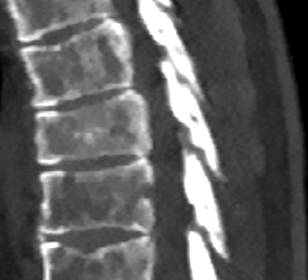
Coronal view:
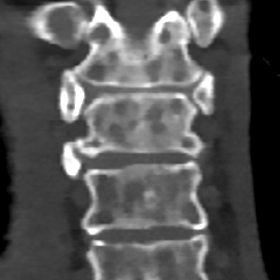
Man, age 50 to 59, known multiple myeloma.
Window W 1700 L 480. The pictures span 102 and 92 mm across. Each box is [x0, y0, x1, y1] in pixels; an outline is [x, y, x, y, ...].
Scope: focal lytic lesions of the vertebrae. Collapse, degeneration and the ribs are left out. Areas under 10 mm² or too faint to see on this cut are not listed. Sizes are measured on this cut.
Sagittal and coronal CT close-ups of one vertebra, virtual monoenergetic reconstruction at 40 keV; unenhanced low-dose dual-energy scan.
Region: thoracic spine.
Centered on T7. Neighbors in view: T5, T6, T8 and T9.
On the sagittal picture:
- Osteolytic lesion, partly visible, at [24, 0, 65, 28].
- Osteolytic lesion, 11 mm, at [38, 69, 62, 95].
- Osteolytic lesion, 16 mm, seen as 2 separate areas, of which the first was measured, [98, 37, 120, 81] and [72, 67, 83, 77].
- Osteolytic lesion, 12 mm, at [110, 109, 134, 141].
- Osteolytic lesion, 22 mm, outline [68, 171, 75, 172, 75, 183, 85, 185, 92, 203, 107, 198, 97, 196, 97, 189, 92, 186, 108, 188, 114, 197, 114, 202, 109, 205, 104, 218, 90, 217, 90, 212, 85, 210, 80, 214, 79, 221, 62, 219, 58, 225, 53, 225, 52, 200, 63, 197, 61, 184].
- Osteolytic lesion, 18 mm, outline [134, 173, 137, 174, 137, 181, 140, 184, 149, 185, 149, 196, 145, 197, 141, 192, 132, 208, 131, 221, 117, 223, 115, 220, 119, 216, 119, 211, 129, 197, 125, 188, 132, 188, 133, 185, 129, 179].
- Osteolytic lesion, partly visible, outline [75, 257, 80, 257, 88, 264, 99, 264, 100, 272, 92, 274, 85, 270, 80, 274, 80, 279, 52, 279, 54, 272, 67, 269].
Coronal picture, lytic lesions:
- Osteolytic lesion, 6 mm, at [87, 65, 103, 79].
- Osteolytic lesion, 7 mm, at [90, 24, 109, 43].
- Osteolytic lesion, 10 mm, seen as 2 separate areas, of which the first was measured, [171, 48, 186, 79] and [147, 60, 159, 74].
- Osteolytic lesion, 5 mm, at [159, 28, 169, 43].
- Osteolytic lesion, 7 mm, at [110, 124, 123, 142].
- Osteolytic lesion, 9 mm, at [145, 108, 166, 132].
- Osteolytic lesion, 5 mm, at [170, 98, 181, 111].
- Osteolytic lesion, 16 mm, seen as 3 separate areas, of which the first was measured, [93, 175, 117, 223], [121, 182, 143, 212] and [182, 203, 195, 215].
- Osteolytic lesion, 5 mm, at [154, 208, 164, 221].
- Osteolytic lesion, partly visible, at [156, 251, 178, 279].
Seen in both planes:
The lesion at [110, 109, 134, 141] (sagittal) is the one at [145, 108, 166, 132] (coronal): 8 mm front to back, 7 mm side to side, 11 mm tall.
Sagittal [115, 173, 149, 223] matches coronal [154, 208, 164, 221]; AP 11 mm, transverse 3 mm, craniocaudal 17 mm.